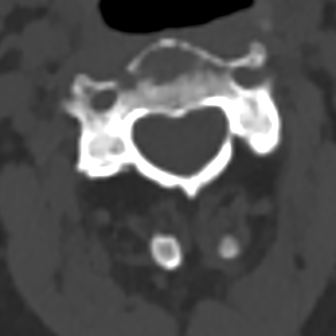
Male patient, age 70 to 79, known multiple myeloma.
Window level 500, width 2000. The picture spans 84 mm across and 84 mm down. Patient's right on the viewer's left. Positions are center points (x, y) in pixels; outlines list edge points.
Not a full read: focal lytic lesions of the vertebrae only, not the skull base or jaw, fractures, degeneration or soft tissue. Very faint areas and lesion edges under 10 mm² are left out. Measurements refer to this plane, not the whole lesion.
Axial CT slice, enlarged on the vertebra, monoenergetic 40 keV image; unenhanced low-dose dual-energy scan.
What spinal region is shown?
Region: cervical spine.
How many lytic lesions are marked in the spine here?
One focal osteolytic lesion.
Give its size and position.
20 x 9 mm focal osteolytic lesion, outline (162, 47) (189, 51) (194, 56) (194, 68) (159, 83) (153, 77) (139, 77) (131, 88) (122, 88) (122, 75) (138, 74) (141, 60) (150, 51).